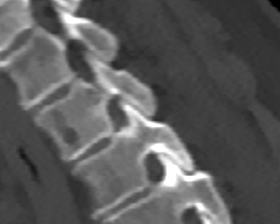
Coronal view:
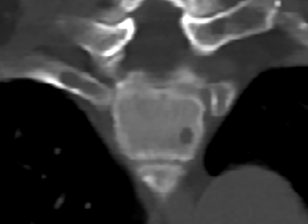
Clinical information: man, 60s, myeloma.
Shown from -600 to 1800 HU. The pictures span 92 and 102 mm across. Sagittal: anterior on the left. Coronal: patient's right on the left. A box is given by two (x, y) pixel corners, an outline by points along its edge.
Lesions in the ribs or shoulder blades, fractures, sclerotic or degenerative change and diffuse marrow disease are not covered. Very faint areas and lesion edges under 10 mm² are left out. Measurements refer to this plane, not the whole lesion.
Sagittal and coronal CT close-ups of one vertebra, monoenergetic 40 keV image; low-dose technique without contrast.
Region: cervical and thoracic spine.
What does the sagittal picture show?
| Finding | Size | Location |
|---|---|---|
| lytic lesion | 8 x 5 mm | (59, 127)-(76, 144) |
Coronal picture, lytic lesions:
| Label | Size on this cut | Position |
|---|---|---|
| lytic lesion | 6 x 4 mm | (180, 127)-(193, 144) |
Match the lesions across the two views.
Sagittal (59, 127)-(76, 144) matches coronal (180, 127)-(193, 144); AP 6 mm, transverse 4 mm, craniocaudal 6 mm.